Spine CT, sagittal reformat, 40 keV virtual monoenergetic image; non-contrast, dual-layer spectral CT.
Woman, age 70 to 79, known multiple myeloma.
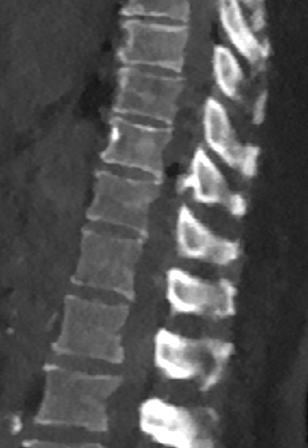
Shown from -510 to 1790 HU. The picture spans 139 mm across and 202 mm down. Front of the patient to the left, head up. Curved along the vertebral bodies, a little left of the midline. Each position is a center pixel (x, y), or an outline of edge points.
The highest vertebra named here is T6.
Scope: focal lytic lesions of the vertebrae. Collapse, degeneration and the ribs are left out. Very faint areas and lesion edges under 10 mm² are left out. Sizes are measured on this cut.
Levels shown: T6 to L3.
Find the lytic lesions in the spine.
- Focal osteolytic lesion, 6 by 5 mm, at center (156, 87).
- Focal osteolytic lesion, 7 by 5 mm, at center (121, 142).